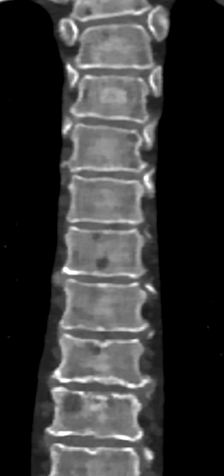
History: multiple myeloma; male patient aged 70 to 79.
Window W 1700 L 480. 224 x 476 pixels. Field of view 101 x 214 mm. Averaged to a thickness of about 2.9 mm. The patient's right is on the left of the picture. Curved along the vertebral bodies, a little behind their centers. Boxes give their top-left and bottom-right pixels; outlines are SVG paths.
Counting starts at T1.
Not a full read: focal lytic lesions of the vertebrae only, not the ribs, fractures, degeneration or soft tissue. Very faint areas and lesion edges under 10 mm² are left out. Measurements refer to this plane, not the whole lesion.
Spine CT, coronal reformat, virtual monoenergetic reconstruction at 40 keV; unenhanced low-dose dual-energy scan.
Levels shown: T1 to T10.
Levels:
T1: x1=71 y1=0 x2=149 y2=21; T2: x1=74 y1=24 x2=152 y2=69; T3: x1=70 y1=75 x2=149 y2=122; T4: x1=68 y1=124 x2=145 y2=172; T5: x1=66 y1=176 x2=143 y2=223; T6: x1=62 y1=228 x2=143 y2=277; T7: x1=59 y1=279 x2=147 y2=331; T8: x1=53 y1=336 x2=149 y2=387; T9: x1=46 y1=386 x2=143 y2=441; T10: x1=49 y1=444 x2=139 y2=475
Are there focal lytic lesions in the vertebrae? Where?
5 by 3 mm focal lytic lesion, at x1=127 y1=134 x2=136 y2=141. Focal lytic lesion, 7 by 5 mm, at x1=96 y1=256 x2=108 y2=269. Focal lytic lesion, 7 by 4 mm, at x1=89 y1=342 x2=99 y2=354. Focal lytic lesion, 8 by 7 mm, at x1=64 y1=396 x2=80 y2=410.
Summary: four focal lytic lesions.